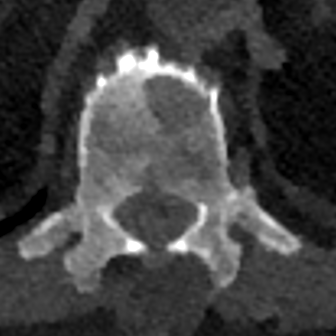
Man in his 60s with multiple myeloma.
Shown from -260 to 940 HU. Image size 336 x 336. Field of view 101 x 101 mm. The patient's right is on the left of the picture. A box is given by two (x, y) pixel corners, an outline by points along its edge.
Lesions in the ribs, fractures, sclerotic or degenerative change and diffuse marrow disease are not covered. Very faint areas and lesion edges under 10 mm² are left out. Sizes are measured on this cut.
Axial CT slice, enlarged on the vertebra, monoenergetic 40 keV image; low-dose, no contrast.
The slice lies in the thoracic spine.
The slice passes through T12.
T12 lies at (64, 46)-(242, 289).
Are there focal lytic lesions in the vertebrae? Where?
| Finding | Size | Location |
|---|---|---|
| osteolytic lesion | 21 mm | outline (159, 75) (182, 82) (205, 101) (206, 109) (200, 116) (199, 123) (186, 127) (179, 125) (172, 133) (165, 131) (165, 126) (149, 109) (149, 103) (154, 98) (145, 85) (147, 79) |
| osteolytic lesion | 8 mm | (191, 154)-(210, 179) |